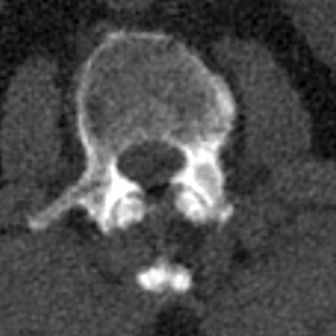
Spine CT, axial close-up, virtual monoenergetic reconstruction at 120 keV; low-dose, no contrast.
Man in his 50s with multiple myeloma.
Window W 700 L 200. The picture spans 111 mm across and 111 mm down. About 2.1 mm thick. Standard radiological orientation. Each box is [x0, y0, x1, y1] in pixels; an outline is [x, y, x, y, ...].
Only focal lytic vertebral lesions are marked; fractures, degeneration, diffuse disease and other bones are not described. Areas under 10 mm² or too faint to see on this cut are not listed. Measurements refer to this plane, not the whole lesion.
The slice lies in the lumbar spine.
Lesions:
Osteolytic lesion, 0.6 x 0.5 cm, at [88, 103, 102, 120]. Osteolytic lesion, 0.6 x 0.4 cm, at [132, 53, 148, 64].
Summary: two osteolytic lesions.